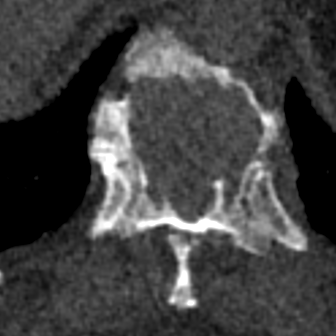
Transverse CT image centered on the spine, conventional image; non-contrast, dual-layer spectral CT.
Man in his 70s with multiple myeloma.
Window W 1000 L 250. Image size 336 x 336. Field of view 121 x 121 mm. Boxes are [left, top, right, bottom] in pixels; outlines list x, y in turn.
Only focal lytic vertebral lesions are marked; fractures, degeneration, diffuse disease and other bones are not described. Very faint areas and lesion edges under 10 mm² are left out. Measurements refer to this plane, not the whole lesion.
Thoracic spine.
Levels in the slice: T10 and T11.
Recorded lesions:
Osteolytic lesion, 4.4 x 3.0 cm, outline [141, 77, 162, 83, 175, 109, 194, 103, 198, 115, 193, 127, 202, 133, 207, 118, 211, 126, 227, 135, 227, 157, 216, 158, 203, 173, 183, 171, 170, 163, 162, 176, 153, 179, 150, 166, 139, 156, 144, 143, 134, 138, 128, 126, 136, 121, 131, 84].
Total: one osteolytic lesion.